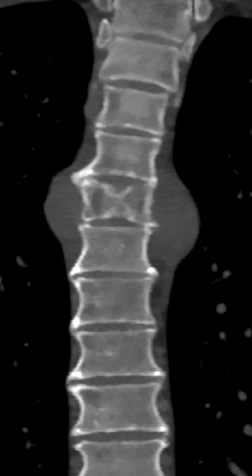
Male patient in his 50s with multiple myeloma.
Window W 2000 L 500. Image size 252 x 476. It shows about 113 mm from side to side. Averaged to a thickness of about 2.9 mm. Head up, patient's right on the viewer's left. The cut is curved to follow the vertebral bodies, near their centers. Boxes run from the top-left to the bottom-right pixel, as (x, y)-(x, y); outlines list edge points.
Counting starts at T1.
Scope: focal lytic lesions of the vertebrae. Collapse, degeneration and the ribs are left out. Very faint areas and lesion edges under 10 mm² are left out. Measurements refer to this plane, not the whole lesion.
Coronal CT reformat of the spine, virtual monoenergetic reconstruction at 40 keV; low-dose technique without contrast.
The image shows T1 to T10.
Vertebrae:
T1: (112, 0)-(191, 41)
T2: (99, 37)-(180, 90)
T3: (95, 86)-(167, 134)
T4: (75, 131)-(161, 181)
T5: (74, 179)-(154, 224)
T6: (71, 225)-(156, 273)
T7: (71, 277)-(154, 326)
T8: (68, 329)-(163, 378)
T9: (69, 383)-(167, 433)
T10: (75, 440)-(165, 475)
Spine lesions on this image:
Lytic lesion, 8 x 6 mm, at (160, 4)-(176, 17).
Lytic lesion, 6 x 6 mm, at (160, 69)-(172, 82).
Lytic lesion, 8 x 3 mm, at (110, 92)-(117, 108).
Lytic lesion, 8 x 5 mm, at (82, 391)-(100, 402).